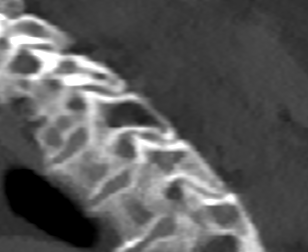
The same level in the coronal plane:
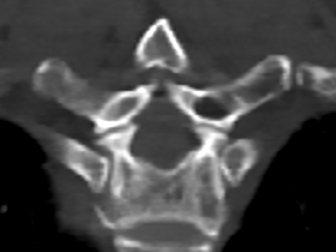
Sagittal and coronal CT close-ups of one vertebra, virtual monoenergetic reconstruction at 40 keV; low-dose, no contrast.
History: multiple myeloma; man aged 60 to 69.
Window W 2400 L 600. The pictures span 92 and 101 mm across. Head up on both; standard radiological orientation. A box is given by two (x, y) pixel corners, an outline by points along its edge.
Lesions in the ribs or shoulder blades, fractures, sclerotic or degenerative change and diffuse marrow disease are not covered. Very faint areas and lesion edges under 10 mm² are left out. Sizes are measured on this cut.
The pictures show the cervical and thoracic spine.
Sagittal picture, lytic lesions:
13 mm lytic lesion, outline (122, 103) (137, 104) (152, 117) (153, 123) (141, 124) (125, 120) (120, 124) (110, 125) (112, 109). Lytic lesion, 8 mm, outline (132, 199) (137, 200) (150, 213) (145, 221) (138, 222) (132, 218) (125, 203).
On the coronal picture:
10 mm lytic lesion, outline (206, 97) (220, 103) (226, 112) (222, 116) (203, 116) (195, 106). 16 mm lytic lesion, outline (152, 175) (161, 179) (178, 176) (179, 180) (174, 180) (168, 185) (170, 193) (180, 184) (183, 187) (178, 201) (168, 202) (164, 194) (158, 192) (149, 196) (146, 206) (141, 202) (132, 202) (132, 199) (145, 193) (154, 183) (150, 179). Lytic lesion, 8 mm, outline (200, 193) (212, 195) (217, 200) (214, 216) (202, 215).
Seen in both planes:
Sagittal (109, 103)-(153, 126) matches coronal (195, 97)-(226, 116).
Sagittal (125, 199)-(150, 222) matches coronal (199, 193)-(217, 216).